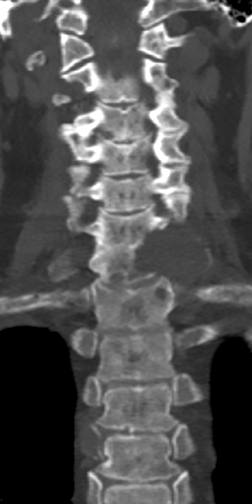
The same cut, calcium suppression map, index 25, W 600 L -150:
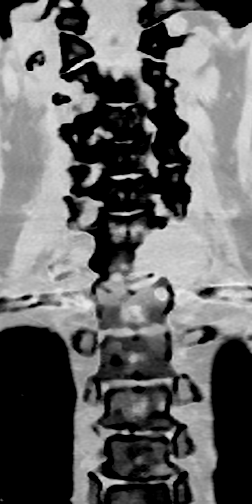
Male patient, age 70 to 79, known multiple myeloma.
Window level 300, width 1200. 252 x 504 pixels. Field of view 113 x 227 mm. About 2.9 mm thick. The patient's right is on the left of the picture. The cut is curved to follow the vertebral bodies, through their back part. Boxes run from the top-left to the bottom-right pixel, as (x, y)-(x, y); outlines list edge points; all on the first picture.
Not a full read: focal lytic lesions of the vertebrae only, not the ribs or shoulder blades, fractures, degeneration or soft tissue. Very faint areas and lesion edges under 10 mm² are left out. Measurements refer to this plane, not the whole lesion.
First image: spine CT, coronal reformat, monoenergetic 80 keV image; non-contrast, dual-layer spectral CT.
Vertebrae in view: C1 to T5.
Recorded lesions:
6 mm osteolytic lesion, at (111, 273)-(123, 281). 23 mm osteolytic lesion, outline (147, 236) (158, 236) (156, 241) (159, 253) (156, 256) (156, 262) (164, 271) (166, 271) (166, 275) (157, 275) (155, 272) (148, 272) (141, 273) (135, 277) (130, 277) (130, 274) (135, 272) (135, 259) (138, 256) (137, 250) (143, 245) (144, 239). Osteolytic lesion, 9 mm, at (129, 306)-(145, 320). 6 mm osteolytic lesion, at (154, 288)-(166, 299). 4 mm osteolytic lesion, at (129, 354)-(138, 361). Osteolytic lesion, 7 mm, at (134, 401)-(147, 411).
Total: six osteolytic lesions. Largest: 23 mm.